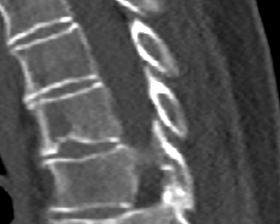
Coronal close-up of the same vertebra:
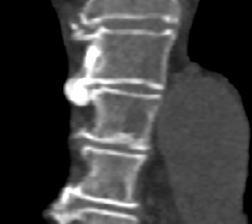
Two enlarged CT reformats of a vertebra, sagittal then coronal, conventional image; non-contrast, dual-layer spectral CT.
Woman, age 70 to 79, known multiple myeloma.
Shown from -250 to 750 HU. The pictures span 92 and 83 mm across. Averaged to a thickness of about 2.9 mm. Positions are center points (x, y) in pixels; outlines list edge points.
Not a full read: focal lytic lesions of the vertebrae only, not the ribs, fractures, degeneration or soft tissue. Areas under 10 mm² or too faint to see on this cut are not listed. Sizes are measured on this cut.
Thoracic spine.
The pictures are centered on T5. Also in view: T3, T4, T6 and T7.
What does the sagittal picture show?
Focal osteolytic lesion, 12 x 7 mm, outline (51, 104) (56, 105) (68, 121) (68, 132) (64, 136) (59, 136) (55, 141) (49, 135) (49, 121) (46, 115) (46, 107).
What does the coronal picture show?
- Focal osteolytic lesion, 11 x 7 mm, outline (133, 100) (140, 101) (140, 108) (145, 113) (142, 130) (136, 134) (127, 132) (123, 125) (125, 112).
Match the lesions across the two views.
The lesion at center (57, 122) (sagittal) is the one at center (134, 117) (coronal): 7 mm front to back, 7 mm side to side, 12 mm tall.